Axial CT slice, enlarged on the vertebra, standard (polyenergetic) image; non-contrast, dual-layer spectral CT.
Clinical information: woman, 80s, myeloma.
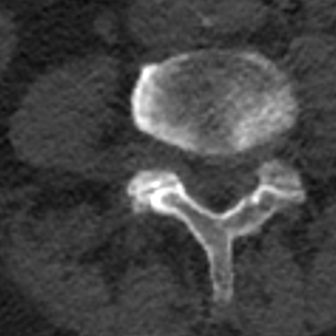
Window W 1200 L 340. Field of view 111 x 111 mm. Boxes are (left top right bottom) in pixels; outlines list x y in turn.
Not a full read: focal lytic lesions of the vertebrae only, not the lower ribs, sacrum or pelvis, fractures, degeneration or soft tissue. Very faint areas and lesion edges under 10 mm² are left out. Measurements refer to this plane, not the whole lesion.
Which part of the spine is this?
The slice lies in the lumbar spine.
Vertebra: (131 49 295 300).
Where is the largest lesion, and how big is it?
No lytic lesion is recorded on this cut.